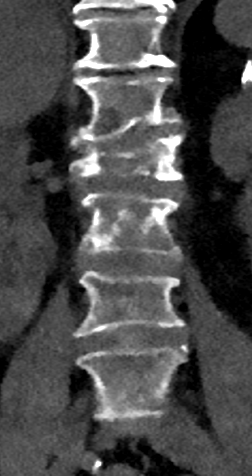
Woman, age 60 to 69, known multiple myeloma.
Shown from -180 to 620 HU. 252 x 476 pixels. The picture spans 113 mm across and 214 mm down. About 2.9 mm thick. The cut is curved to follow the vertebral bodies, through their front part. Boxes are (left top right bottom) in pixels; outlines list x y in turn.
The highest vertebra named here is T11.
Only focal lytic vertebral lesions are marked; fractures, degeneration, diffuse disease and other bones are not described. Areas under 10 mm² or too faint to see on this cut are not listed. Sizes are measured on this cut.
Coronal reconstruction of a spine CT, monoenergetic 40 keV image; low-dose technique without contrast.
Vertebrae in view: T11 to L5.
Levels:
T11: (74 0 174 10); T12: (75 16 173 67); L1: (74 77 178 141); L2: (71 136 181 179); L3: (82 195 177 252); L4: (77 273 183 335); L5: (77 349 183 417)
Findings:
- Lytic lesion, 12 x 10 mm, at (98 108 120 133).
- Lytic lesion, 11 x 7 mm, at (94 198 115 217).
- Lytic lesion, 9 x 6 mm, at (135 204 150 218).